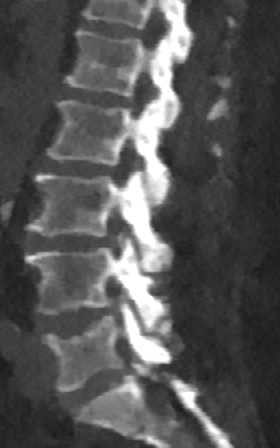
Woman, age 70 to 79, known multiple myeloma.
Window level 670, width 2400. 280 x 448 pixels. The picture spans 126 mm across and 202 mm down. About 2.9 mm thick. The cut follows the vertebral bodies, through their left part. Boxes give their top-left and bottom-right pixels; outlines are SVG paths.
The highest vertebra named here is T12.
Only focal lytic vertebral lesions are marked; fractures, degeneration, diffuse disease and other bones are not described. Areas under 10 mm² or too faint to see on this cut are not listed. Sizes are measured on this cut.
Sagittal CT reformat of the spine, 40 keV virtual monoenergetic image; non-contrast, dual-layer spectral CT.
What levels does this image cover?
Levels shown: T12 to L5.
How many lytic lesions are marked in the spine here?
One lytic lesion.
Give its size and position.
- Lytic lesion, 12 mm, at x1=75 y1=191 x2=99 y2=209.